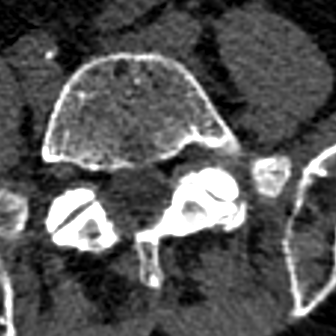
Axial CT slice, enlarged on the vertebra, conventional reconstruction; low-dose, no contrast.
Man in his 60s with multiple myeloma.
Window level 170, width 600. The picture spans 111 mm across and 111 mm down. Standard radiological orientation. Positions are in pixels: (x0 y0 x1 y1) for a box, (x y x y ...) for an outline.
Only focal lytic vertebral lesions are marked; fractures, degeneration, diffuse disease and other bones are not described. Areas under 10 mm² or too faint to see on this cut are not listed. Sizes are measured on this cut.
Lumbar spine.
Lesions:
Lytic lesion, 0.6 x 0.4 cm, at (114 61 127 77).